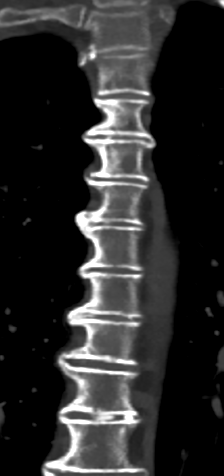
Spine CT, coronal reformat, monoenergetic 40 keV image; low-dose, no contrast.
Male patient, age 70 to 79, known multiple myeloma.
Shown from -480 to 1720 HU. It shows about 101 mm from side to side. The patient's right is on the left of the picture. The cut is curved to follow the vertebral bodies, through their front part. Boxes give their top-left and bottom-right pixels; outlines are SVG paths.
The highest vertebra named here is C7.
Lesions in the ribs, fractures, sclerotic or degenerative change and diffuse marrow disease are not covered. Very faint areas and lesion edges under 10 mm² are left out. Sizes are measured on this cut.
Vertebrae in view: C7 to T10.
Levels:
C7: x1=93 y1=0 x2=146 y2=6; T1: x1=86 y1=12 x2=152 y2=53; T2: x1=97 y1=54 x2=151 y2=94; T3: x1=86 y1=99 x2=149 y2=137; T4: x1=86 y1=139 x2=149 y2=180; T5: x1=78 y1=181 x2=145 y2=224; T6: x1=78 y1=219 x2=140 y2=269; T7: x1=70 y1=272 x2=140 y2=316; T8: x1=61 y1=317 x2=137 y2=364; T9: x1=59 y1=362 x2=136 y2=418; T10: x1=44 y1=418 x2=140 y2=473
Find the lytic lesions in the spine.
| Finding | Size | Location |
|---|---|---|
| focal osteolytic lesion | 1.9 x 1.2 cm | x1=83 y1=426 x2=111 y2=462 |